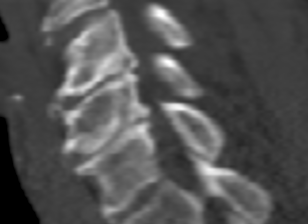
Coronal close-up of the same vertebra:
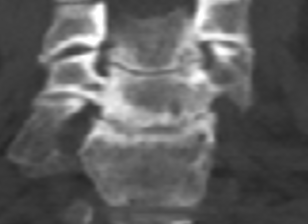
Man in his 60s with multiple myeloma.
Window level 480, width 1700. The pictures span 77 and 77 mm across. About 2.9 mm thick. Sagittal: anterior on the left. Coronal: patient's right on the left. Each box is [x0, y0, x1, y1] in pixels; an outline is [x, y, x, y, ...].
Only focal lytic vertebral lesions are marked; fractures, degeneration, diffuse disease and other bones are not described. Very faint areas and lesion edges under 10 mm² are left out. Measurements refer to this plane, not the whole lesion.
Spine CT, one level in sagittal and coronal reformats, standard (polyenergetic) image; low-dose, no contrast.
The pictures show the cervical and thoracic spine.
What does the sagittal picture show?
No focal lytic lesion is marked on this image.
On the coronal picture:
- 13 x 4 mm lytic lesion, outline [145, 169, 150, 177, 178, 180, 155, 186, 127, 183, 132, 173].